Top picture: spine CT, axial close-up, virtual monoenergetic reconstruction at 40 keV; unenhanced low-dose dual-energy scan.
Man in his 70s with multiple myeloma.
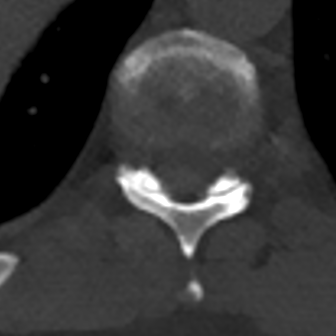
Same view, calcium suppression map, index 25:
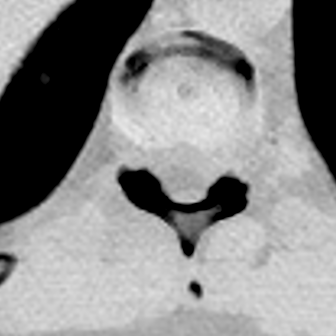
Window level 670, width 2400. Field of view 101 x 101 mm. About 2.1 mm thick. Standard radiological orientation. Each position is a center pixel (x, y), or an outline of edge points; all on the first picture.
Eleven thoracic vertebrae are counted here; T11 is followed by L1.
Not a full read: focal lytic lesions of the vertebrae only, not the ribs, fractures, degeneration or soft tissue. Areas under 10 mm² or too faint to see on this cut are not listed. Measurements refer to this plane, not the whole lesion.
Region: thoracic spine.
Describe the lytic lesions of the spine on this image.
No lytic lesion is recorded on this cut.